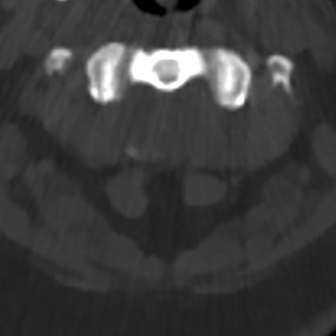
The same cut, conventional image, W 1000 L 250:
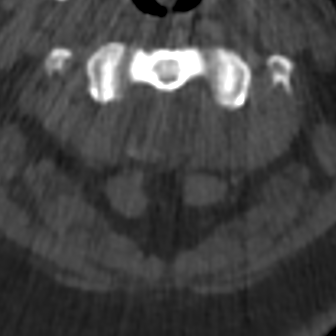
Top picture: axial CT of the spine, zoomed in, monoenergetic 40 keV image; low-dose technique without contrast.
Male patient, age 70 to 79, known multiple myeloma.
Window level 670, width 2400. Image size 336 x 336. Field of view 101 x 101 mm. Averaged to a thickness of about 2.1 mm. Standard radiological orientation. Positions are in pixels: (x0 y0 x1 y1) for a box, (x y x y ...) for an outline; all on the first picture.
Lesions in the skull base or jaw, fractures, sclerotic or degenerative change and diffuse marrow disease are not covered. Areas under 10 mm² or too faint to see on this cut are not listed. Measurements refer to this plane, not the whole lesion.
The slice cuts parts of C1 and C2.
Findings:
No lytic lesion is recorded on this cut.